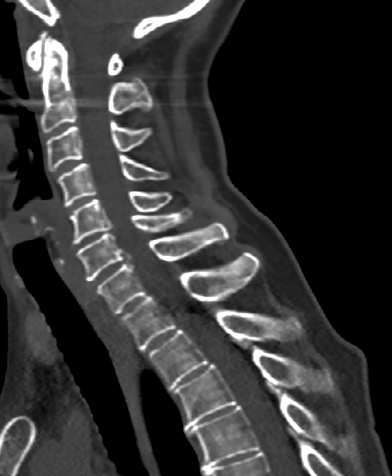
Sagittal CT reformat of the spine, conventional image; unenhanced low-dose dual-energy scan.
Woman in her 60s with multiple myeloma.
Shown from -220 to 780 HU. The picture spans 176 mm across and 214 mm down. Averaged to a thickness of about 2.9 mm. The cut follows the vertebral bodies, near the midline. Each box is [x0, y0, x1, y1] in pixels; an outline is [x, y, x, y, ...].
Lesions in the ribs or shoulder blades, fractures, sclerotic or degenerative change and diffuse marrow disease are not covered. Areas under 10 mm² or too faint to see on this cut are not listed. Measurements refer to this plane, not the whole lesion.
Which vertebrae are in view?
The image shows C1 to T5.
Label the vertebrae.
C1: [26, 31, 121, 75]
C2: [41, 37, 151, 130]
C3: [46, 121, 151, 170]
C4: [59, 155, 168, 205]
C5: [70, 192, 171, 243]
C6: [76, 211, 189, 281]
C7: [98, 223, 227, 312]
T1: [122, 253, 260, 349]
T2: [150, 310, 301, 388]
T3: [176, 348, 331, 429]
T4: [189, 392, 353, 469]
T5: [204, 443, 340, 475]
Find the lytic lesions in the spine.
- Focal lytic lesion, 8 by 4 mm, at [78, 214, 87, 232].
- Focal lytic lesion, 8 by 6 mm, at [272, 365, 288, 378].